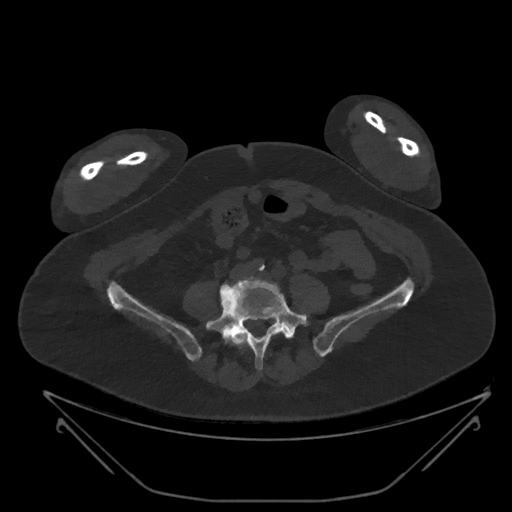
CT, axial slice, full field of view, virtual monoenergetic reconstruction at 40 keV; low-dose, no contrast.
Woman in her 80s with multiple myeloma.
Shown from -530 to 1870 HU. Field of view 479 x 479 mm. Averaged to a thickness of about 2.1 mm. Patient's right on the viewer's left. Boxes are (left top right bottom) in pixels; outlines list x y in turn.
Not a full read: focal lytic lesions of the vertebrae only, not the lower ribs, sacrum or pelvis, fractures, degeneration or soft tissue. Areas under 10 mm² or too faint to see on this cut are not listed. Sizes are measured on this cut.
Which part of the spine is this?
Lumbar spine.
This is L5.
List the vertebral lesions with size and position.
No focal lytic lesion is marked on this image.